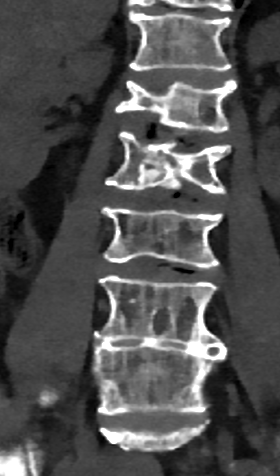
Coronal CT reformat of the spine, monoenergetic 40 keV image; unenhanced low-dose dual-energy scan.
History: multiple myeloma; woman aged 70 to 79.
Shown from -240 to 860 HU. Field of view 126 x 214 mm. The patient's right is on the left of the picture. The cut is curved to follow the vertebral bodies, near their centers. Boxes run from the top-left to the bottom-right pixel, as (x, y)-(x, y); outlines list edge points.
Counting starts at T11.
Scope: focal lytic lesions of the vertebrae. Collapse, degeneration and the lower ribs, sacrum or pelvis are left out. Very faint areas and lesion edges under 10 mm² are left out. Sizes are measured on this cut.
Vertebrae in view: T11 to L5.
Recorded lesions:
| Label | Size on this cut | Position |
|---|---|---|
| focal lytic lesion | 5 x 3 mm | (199, 34)-(208, 41) |
| focal lytic lesion | 6 x 4 mm | (140, 97)-(152, 106) |
| focal lytic lesion | 14 x 8 mm | outline (209, 95) (213, 96) (211, 105) (215, 109) (215, 120) (210, 125) (207, 125) (201, 120) (205, 108) (203, 107) (200, 111) (199, 107) (204, 104) (203, 102) (207, 100) |
| focal lytic lesion | 18 x 8 mm | outline (129, 143) (133, 143) (137, 151) (143, 155) (141, 161) (137, 165) (136, 182) (129, 179) (120, 181) (119, 179) (129, 175) (127, 173) (129, 156) (131, 154) |
| focal lytic lesion | 14 x 9 mm | outline (200, 161) (206, 161) (211, 179) (216, 184) (211, 181) (196, 179) (192, 175) (192, 167) |
| focal lytic lesion | 11 x 10 mm | in 4 parts (size of the first), outline (184, 221) (189, 223) (192, 231) (199, 232) (200, 236) (194, 238) (187, 245) (183, 245) (179, 242) (179, 234) (177, 232) (179, 224), (116, 213)-(128, 237), (132, 228)-(143, 243) and (153, 243)-(164, 252) |
| focal lytic lesion | 20 x 8 mm | in 4 parts (size of the first), outline (187, 297) (190, 297) (193, 300) (195, 306) (195, 322) (189, 331) (189, 338) (183, 340) (177, 337) (177, 312) (185, 304) (185, 299), outline (122, 290) (132, 292) (137, 297) (128, 300) (138, 308) (132, 319) (132, 326) (130, 328) (125, 327) (125, 316) (118, 307) (120, 303) (118, 297), outline (164, 292) (167, 293) (167, 302) (165, 306) (167, 308) (169, 327) (162, 333) (156, 334) (153, 329) (153, 317) (162, 305) (160, 296) and (146, 304)-(152, 316) |
| focal lytic lesion | 10 x 5 mm | (117, 380)-(130, 401) |
| focal lytic lesion | 8 x 7 mm | (127, 352)-(142, 369) |